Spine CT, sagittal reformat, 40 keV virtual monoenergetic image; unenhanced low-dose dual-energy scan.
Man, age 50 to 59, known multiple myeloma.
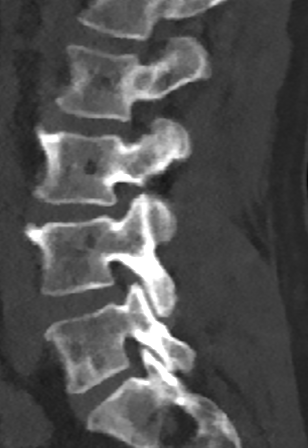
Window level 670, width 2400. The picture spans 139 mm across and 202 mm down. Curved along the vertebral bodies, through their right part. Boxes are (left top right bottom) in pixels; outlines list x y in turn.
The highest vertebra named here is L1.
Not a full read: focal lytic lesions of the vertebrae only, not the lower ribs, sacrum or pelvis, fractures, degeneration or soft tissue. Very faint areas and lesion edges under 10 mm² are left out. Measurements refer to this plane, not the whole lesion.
Vertebrae in view: L1 to L5.
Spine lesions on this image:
| Label | Size on this cut | Position |
|---|---|---|
| focal lytic lesion | 15 by 12 mm | (88 59 120 86) |
| focal lytic lesion | 7 by 6 mm | (84 159 96 173) |
| focal lytic lesion | 5 by 3 mm | (86 237 93 247) |
| focal lytic lesion | 6 by 4 mm | (71 344 81 356) |